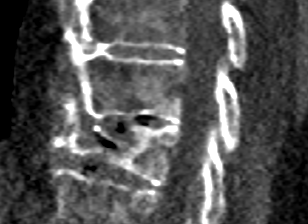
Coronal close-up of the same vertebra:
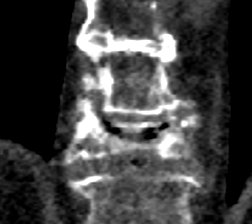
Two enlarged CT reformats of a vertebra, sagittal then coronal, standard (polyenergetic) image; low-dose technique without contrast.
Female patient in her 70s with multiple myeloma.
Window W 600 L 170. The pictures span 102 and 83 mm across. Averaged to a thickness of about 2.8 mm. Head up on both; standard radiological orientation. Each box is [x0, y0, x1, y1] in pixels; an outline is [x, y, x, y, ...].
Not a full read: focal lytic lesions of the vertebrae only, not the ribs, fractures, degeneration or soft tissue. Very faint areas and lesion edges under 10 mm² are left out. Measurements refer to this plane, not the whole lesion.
Thoracic spine.
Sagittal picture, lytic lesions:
14 x 6 mm focal lytic lesion, at [89, 60, 128, 80].
8 x 7 mm focal lytic lesion, at [78, 126, 102, 146].
11 x 4 mm focal lytic lesion, at [103, 126, 133, 141].
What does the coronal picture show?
- Partly shown focal lytic lesion, at [99, 0, 152, 35].
- 14 x 5 mm focal lytic lesion, at [113, 55, 153, 71].
- 12 x 2 mm focal lytic lesion, at [110, 131, 145, 139].
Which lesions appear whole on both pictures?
Sagittal [89, 60, 128, 80] matches coronal [113, 55, 153, 71]; AP 13 mm, transverse 13 mm, craniocaudal 7 mm.
The lesion at [78, 126, 102, 146] (sagittal) is the one at [110, 131, 145, 139] (coronal): 8 mm front to back, 12 mm side to side, 7 mm tall.